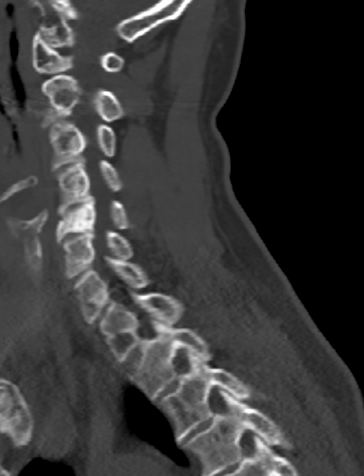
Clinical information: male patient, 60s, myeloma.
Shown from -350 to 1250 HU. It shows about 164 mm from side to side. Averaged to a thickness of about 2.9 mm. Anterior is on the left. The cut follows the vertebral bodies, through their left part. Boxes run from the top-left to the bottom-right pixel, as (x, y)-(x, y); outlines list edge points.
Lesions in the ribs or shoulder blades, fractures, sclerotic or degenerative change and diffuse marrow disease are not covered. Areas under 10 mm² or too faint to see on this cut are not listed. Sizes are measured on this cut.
Sagittal CT reformat of the spine, conventional image; unenhanced low-dose dual-energy scan.
Levels shown: C1 to T5.
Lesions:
[{"label": "lytic lesion", "size": "7 x 5 mm", "location": "(55, 90)-(70, 101)"},
{"label": "lytic lesion", "size": "6 x 4 mm", "location": "(59, 137)-(68, 147)"},
{"label": "lytic lesion", "size": "9 x 7 mm", "location": "(115, 333)-(132, 349)"},
{"label": "lytic lesion", "size": "14 x 5 mm", "location": "seen as 2 separate areas, of which the first was measured, (170, 398)-(186, 425) and (181, 389)-(192, 399)"}]